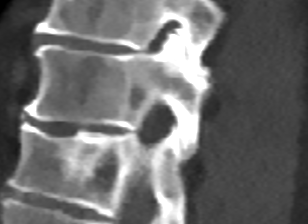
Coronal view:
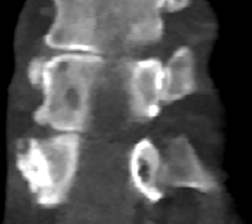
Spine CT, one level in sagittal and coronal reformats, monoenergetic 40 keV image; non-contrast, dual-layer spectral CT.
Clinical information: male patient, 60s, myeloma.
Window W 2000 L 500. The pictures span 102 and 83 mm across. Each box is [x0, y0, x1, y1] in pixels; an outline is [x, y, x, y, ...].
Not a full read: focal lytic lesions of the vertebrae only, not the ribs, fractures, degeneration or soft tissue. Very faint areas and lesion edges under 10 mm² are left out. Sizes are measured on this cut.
Region: thoracic spine.
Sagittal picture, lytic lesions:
Focal osteolytic lesion, 5 x 3 mm, at [89, 7, 100, 21]. Focal osteolytic lesion, 12 x 3 mm, at [79, 69, 88, 103]. Focal osteolytic lesion, 8 x 5 mm, at [131, 89, 145, 109]. 14 x 8 mm focal osteolytic lesion, at [87, 151, 115, 193].
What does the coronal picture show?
Focal osteolytic lesion, 8 x 5 mm, at [65, 85, 81, 110].
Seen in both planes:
The lesion at [131, 89, 145, 109] (sagittal) is the one at [65, 85, 81, 110] (coronal).